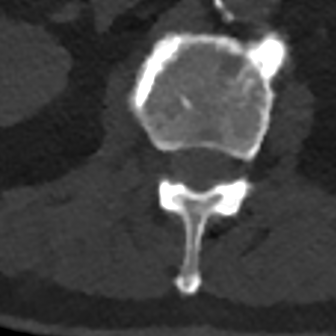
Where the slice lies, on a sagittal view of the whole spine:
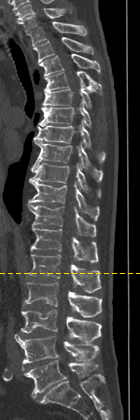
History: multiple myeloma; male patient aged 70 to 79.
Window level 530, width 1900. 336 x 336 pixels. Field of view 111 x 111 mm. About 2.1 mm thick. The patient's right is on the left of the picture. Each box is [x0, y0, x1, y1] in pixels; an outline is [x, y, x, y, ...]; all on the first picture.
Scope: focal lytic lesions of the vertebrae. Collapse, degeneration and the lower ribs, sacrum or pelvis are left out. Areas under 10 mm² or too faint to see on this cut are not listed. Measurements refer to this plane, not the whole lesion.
Top picture: transverse CT image centered on the spine, monoenergetic 40 keV image; low-dose, no contrast.
This is L1.
L1 lies at [130, 35, 286, 291].
Findings:
[{"label": "osteolytic lesion", "size": "10 x 7 mm", "location": "[219, 55, 242, 75]"}]